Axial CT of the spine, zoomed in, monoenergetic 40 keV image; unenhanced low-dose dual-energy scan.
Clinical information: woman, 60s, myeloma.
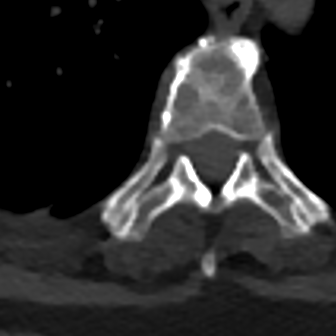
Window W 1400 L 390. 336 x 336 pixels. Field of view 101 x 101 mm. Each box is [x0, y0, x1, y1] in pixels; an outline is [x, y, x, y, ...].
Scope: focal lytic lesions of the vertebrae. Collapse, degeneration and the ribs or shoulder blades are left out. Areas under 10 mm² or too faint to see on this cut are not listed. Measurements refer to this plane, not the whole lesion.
Thoracic spine.
Spine lesions on this image:
| Label | Size on this cut | Position |
|---|---|---|
| focal lytic lesion | 10 by 7 mm | [173, 84, 198, 111] |